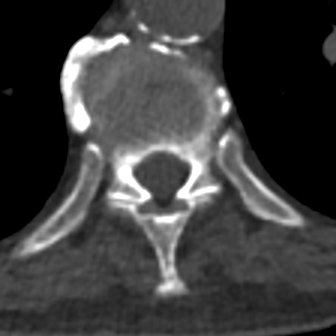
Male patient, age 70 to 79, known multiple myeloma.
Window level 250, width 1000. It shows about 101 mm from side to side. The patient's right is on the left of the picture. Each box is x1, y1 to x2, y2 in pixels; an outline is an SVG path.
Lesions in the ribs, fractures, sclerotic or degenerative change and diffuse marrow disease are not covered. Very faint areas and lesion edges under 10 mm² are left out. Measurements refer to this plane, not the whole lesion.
Axial CT slice, enlarged on the vertebra, conventional reconstruction; low-dose, no contrast.
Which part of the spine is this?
Thoracic spine.
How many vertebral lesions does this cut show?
No focal lytic lesion is marked on this image.